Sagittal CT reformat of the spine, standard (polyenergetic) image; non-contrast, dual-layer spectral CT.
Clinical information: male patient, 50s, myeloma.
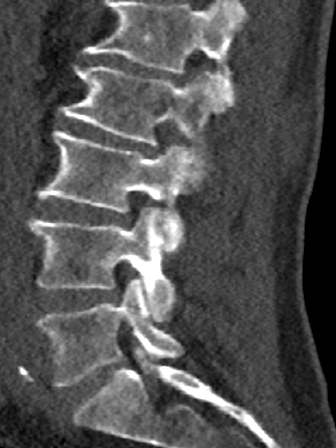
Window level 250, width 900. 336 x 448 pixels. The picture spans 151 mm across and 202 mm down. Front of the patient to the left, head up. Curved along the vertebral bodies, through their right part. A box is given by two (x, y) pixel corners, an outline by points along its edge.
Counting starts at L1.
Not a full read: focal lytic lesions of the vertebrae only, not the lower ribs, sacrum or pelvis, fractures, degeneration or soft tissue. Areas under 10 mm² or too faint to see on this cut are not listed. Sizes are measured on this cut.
Vertebrae in view: L1 to L5.
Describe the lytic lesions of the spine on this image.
No lytic lesion was outlined on this cut.